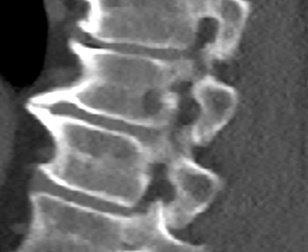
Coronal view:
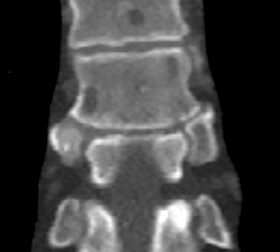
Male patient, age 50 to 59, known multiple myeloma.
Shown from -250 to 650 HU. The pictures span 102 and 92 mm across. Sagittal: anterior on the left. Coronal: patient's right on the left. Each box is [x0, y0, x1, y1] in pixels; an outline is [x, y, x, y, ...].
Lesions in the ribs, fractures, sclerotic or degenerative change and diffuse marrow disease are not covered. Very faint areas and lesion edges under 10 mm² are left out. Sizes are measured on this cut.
Two enlarged CT reformats of a vertebra, sagittal then coronal, 80 keV virtual monoenergetic image; low-dose, no contrast.
Thoracic spine.
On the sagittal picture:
- Osteolytic lesion, partly visible, at [106, 0, 120, 6].
- Osteolytic lesion, 10 x 6 mm, at [142, 88, 161, 116].
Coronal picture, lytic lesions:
- Osteolytic lesion, 7 x 5 mm, at [126, 9, 143, 27].
- Osteolytic lesion, 10 x 5 mm, at [82, 86, 96, 113].
- Osteolytic lesion, 5 x 3 mm, at [167, 58, 176, 71].
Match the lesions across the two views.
The lesion at [142, 88, 161, 116] (sagittal) is the one at [82, 86, 96, 113] (coronal): 6 mm front to back, 5 mm side to side, 9 mm tall.